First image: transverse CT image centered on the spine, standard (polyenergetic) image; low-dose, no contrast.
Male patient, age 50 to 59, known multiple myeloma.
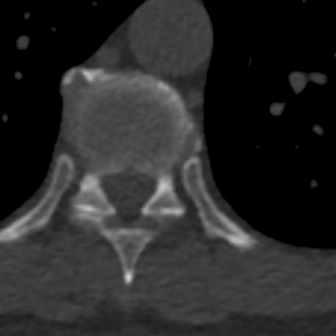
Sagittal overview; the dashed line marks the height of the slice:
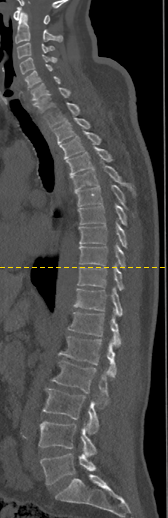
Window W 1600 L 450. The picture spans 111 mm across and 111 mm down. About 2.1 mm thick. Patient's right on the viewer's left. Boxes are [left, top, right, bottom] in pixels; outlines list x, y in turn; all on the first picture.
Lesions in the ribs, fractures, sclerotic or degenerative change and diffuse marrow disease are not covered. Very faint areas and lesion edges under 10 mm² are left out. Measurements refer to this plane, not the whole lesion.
Levels in the slice: T9 and T10.
Spine lesions on this image:
No focal lytic lesion is marked on this image.